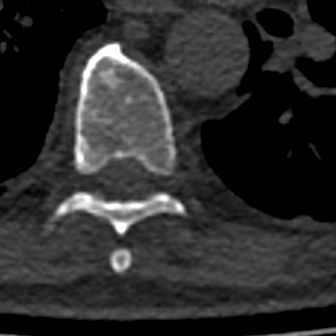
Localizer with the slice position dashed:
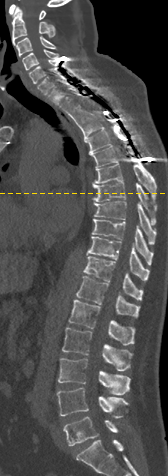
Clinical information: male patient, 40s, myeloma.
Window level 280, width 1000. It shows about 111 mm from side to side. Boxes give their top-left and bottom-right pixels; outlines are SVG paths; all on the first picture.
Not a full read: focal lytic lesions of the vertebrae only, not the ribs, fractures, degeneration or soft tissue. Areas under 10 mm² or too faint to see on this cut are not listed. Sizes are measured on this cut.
Top picture: spine CT, axial close-up, conventional image; unenhanced low-dose dual-energy scan.
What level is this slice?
Levels in the slice: T6 and T7.
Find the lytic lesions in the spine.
No focal lytic lesion is marked on this image.